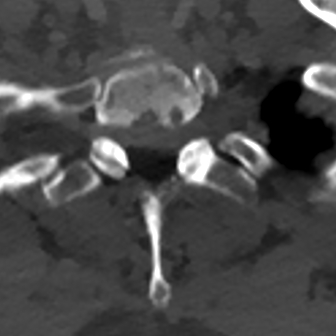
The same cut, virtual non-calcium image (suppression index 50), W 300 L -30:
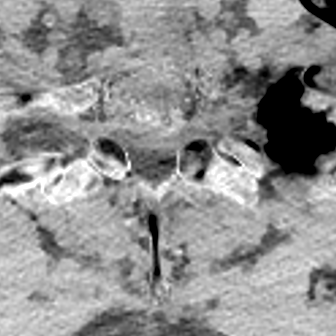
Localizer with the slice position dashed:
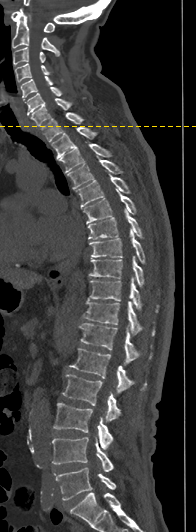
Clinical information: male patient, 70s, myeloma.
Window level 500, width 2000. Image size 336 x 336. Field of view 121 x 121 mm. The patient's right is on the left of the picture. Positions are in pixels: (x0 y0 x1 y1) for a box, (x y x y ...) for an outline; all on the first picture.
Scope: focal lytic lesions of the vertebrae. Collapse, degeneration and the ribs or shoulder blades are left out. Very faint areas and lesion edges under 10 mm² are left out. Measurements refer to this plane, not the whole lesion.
Top picture: transverse CT image centered on the spine, 40 keV virtual monoenergetic image; unenhanced low-dose dual-energy scan.
Levels in the slice: T1 and T2.
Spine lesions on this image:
0.5 x 0.4 cm lytic lesion, at (171 108 181 122).
Total: one lytic lesion.